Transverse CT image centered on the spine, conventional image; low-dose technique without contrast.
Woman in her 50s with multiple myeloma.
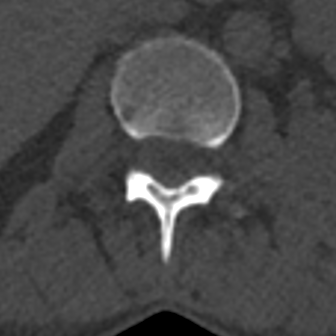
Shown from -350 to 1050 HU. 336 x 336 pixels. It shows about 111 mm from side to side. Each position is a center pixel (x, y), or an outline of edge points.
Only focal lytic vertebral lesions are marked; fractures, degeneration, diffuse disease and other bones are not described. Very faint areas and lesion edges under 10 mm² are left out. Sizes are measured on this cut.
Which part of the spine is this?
Lumbar spine.
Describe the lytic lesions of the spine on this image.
- Focal lytic lesion, 0.5 x 0.4 cm, at center (128, 113).